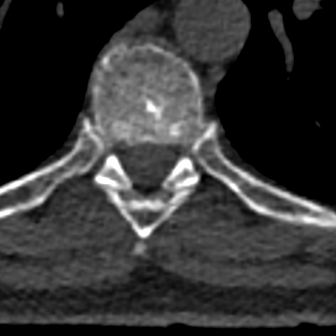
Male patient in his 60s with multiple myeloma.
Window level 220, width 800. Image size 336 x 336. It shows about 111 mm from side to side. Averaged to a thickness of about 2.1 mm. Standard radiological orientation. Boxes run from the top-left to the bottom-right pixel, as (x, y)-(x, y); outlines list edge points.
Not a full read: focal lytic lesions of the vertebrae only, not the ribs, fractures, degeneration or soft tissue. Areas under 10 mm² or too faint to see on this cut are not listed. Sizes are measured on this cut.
Spine CT, axial close-up, conventional reconstruction; unenhanced low-dose dual-energy scan.
The slice lies in the thoracic spine.
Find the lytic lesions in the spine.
No focal lytic lesion is marked on this image.